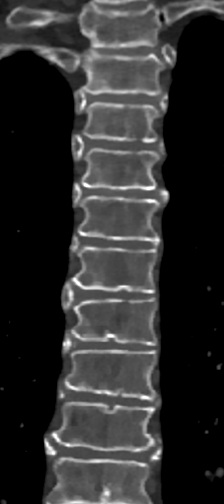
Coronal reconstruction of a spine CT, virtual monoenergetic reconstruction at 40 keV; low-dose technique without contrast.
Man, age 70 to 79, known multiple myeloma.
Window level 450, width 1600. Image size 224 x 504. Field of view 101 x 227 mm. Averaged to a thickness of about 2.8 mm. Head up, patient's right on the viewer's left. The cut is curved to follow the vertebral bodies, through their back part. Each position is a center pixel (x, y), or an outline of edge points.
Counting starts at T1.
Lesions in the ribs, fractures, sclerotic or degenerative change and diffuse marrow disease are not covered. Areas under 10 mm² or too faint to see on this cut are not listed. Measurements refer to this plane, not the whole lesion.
Vertebrae in view: T1 to T10.
Lesions:
6 x 3 mm focal lytic lesion, at center (138, 132).